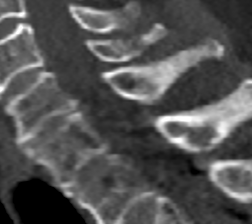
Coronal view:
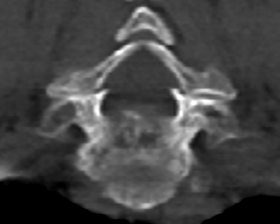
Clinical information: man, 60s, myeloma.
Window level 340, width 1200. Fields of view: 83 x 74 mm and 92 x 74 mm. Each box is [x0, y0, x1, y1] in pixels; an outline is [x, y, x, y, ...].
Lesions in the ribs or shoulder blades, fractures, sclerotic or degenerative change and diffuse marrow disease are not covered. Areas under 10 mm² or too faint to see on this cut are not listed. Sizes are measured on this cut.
Sagittal and coronal CT close-ups of one vertebra, conventional image; low-dose technique without contrast.
Region: cervical and thoracic spine.
Centered on C7. Neighbors in view: C4, C5, C6, T1 and T2.
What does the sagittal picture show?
- 9 x 3 mm focal lytic lesion, at [71, 126, 92, 145].
- 4 x 3 mm focal lytic lesion, at [102, 176, 113, 186].
- 5 x 4 mm focal lytic lesion, at [125, 174, 138, 186].
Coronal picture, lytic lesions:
- 5 x 4 mm focal lytic lesion, at [115, 136, 128, 148].
- 6 x 4 mm focal lytic lesion, at [138, 133, 155, 144].
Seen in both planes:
Sagittal [71, 126, 92, 145] matches coronal [138, 133, 155, 144].